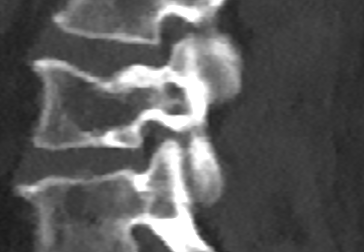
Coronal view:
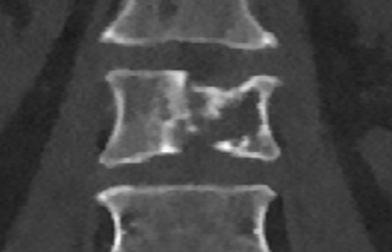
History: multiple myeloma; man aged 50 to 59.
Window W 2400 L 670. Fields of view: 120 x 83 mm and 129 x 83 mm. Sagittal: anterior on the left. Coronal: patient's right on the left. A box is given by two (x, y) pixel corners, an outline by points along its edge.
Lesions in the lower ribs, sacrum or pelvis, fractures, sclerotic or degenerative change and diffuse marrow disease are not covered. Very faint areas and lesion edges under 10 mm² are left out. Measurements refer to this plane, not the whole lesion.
Two enlarged CT reformats of a vertebra, sagittal then coronal, 40 keV virtual monoenergetic image; unenhanced low-dose dual-energy scan.
Region: lumbar spine.
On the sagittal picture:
| Label | Size on this cut | Position |
|---|---|---|
| lytic lesion | 28 mm | outline (71, 77) (84, 81) (98, 97) (124, 101) (130, 93) (138, 90) (145, 97) (129, 123) (82, 130) (67, 117) (64, 110) (62, 93) (69, 86) |
| lytic lesion | 4 mm | (167, 84)-(178, 97) |
| lytic lesion | 15 mm | seen as 3 separate areas, of which the first was measured, (64, 184)-(95, 224), (55, 229)-(63, 245) and (55, 208)-(63, 222) |
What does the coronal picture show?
| Label | Size on this cut | Position |
|---|---|---|
| lytic lesion | partly visible | (159, 0)-(177, 18) |
| lytic lesion | 32 mm | outline (250, 91) (258, 93) (255, 140) (242, 135) (217, 140) (205, 148) (192, 148) (180, 145) (174, 138) (174, 129) (179, 120) (184, 120) (187, 132) (197, 132) (197, 126) (191, 119) (194, 113) (189, 107) (193, 94) (202, 95) (203, 103) (196, 111) (198, 114) (206, 119) (219, 119) (224, 107) (240, 105) |
| lytic lesion | 9 mm | (120, 209)-(139, 235) |
| lytic lesion | 6 mm | (239, 218)-(253, 235) |
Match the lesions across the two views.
The lesion at (62, 77)-(145, 130) (sagittal) is the one at (174, 91)-(258, 148) (coronal): 28 mm front to back, 28 mm side to side, 19 mm tall.